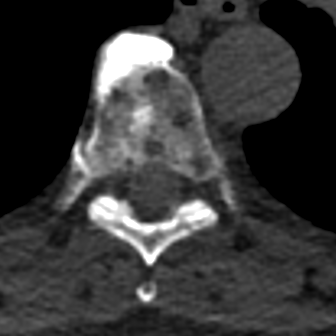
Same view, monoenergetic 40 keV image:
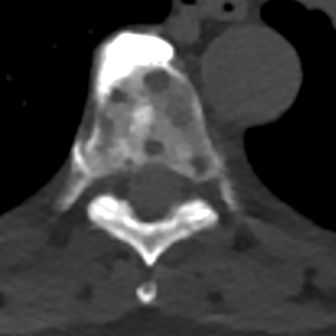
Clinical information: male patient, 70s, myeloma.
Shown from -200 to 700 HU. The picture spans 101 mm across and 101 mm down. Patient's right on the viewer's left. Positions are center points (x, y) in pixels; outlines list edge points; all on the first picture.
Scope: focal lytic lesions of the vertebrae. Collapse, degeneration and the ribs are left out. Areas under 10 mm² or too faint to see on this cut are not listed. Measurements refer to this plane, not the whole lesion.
Top picture: axial CT slice, enlarged on the vertebra, standard (polyenergetic) image; low-dose technique without contrast.
Thoracic spine.
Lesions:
10 x 4 mm osteolytic lesion, outline (102, 116) (106, 116) (113, 124) (110, 144) (103, 149). 5 x 4 mm osteolytic lesion, at center (118, 95). Osteolytic lesion, 8 x 7 mm, outline (154, 70) (165, 71) (170, 79) (168, 87) (157, 95) (147, 88) (143, 80). Osteolytic lesion, 6 x 4 mm, at center (152, 148). Osteolytic lesion, 8 x 5 mm, outline (171, 109) (180, 109) (187, 113) (191, 117) (190, 121) (184, 127) (176, 127) (167, 114). Osteolytic lesion, 5 x 4 mm, at center (198, 165).
In all, six osteolytic lesions on this image. Largest: 10 x 4 mm.